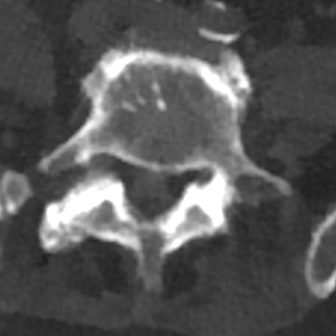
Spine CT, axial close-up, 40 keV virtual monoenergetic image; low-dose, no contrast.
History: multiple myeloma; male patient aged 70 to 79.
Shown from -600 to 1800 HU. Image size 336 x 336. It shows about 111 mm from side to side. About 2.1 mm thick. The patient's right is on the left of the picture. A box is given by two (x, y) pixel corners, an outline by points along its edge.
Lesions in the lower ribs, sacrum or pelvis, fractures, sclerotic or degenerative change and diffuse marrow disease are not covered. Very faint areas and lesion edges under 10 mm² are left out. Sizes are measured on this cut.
Lumbar spine.
Vertebra: (39, 49)-(290, 285).
Spine lesions on this image:
No lytic lesion is recorded on this cut.